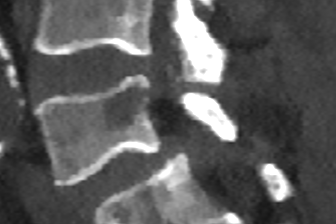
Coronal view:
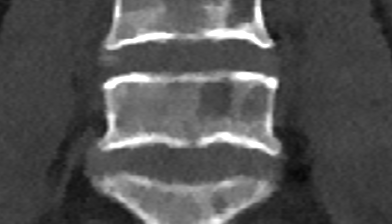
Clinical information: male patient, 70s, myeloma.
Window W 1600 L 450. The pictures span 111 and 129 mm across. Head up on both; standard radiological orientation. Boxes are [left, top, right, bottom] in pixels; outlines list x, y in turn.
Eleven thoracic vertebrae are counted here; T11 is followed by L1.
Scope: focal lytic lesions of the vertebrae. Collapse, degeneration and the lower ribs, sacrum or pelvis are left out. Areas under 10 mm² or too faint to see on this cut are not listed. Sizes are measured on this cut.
Two enlarged CT reformats of a vertebra, sagittal then coronal, 40 keV virtual monoenergetic image; low-dose technique without contrast.
Region: lumbar spine.
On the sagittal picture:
Osteolytic lesion, 17 x 11 mm, at [105, 87, 142, 128].
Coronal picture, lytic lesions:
Osteolytic lesion, partly shown, at [225, 0, 254, 27]. 15 x 11 mm osteolytic lesion, at [196, 82, 233, 116]. Osteolytic lesion, 9 x 7 mm, at [243, 92, 263, 114].
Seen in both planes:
Sagittal [105, 87, 142, 128] matches coronal [196, 82, 233, 116]; AP 12 mm, transverse 12 mm, craniocaudal 14 mm.